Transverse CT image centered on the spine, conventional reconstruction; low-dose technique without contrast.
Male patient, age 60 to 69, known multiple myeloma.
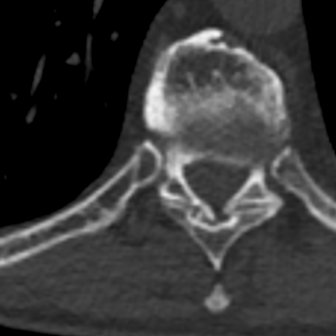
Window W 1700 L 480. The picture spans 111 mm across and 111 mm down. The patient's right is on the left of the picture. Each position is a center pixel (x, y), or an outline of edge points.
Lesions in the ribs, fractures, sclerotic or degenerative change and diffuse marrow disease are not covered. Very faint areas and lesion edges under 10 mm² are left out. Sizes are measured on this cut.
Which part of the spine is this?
Region: thoracic spine.
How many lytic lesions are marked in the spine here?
One focal osteolytic lesion.
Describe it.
Focal osteolytic lesion, 25 mm, outline (214, 51) (242, 64) (243, 69) (231, 76) (233, 83) (223, 76) (220, 68) (213, 68) (210, 71) (213, 81) (202, 86) (194, 82) (195, 75) (191, 71) (184, 73) (184, 79) (189, 88) (184, 89) (179, 83) (170, 82) (183, 57) (190, 54) (209, 54).